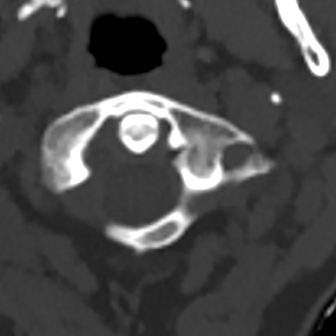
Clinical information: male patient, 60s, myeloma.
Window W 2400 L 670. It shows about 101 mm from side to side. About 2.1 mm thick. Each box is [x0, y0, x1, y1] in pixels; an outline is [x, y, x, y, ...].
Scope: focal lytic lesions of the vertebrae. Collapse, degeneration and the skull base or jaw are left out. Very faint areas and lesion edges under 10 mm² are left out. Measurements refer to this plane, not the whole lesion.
Axial CT of the spine, zoomed in, virtual monoenergetic reconstruction at 40 keV; low-dose, no contrast.
Levels in the slice: C1 and C2.
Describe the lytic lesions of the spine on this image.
No focal lytic lesion is marked on this image.